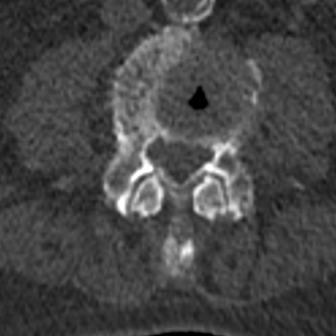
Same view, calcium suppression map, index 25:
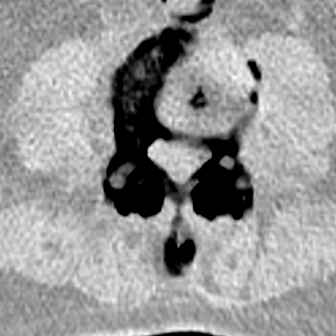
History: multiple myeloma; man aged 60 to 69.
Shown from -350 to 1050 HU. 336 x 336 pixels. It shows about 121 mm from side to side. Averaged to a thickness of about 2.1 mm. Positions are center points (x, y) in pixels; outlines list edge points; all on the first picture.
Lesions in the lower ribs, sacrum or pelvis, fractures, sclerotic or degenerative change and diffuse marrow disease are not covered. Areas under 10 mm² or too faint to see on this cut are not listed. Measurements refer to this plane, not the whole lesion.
Top picture: spine CT, axial close-up, conventional image; unenhanced low-dose dual-energy scan.
Region: lumbar spine.
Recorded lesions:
[{"label": "focal osteolytic lesion", "size": "0.6 x 0.3 cm", "location": "center (140, 72)"},
{"label": "focal osteolytic lesion", "size": "0.4 x 0.3 cm", "location": "center (225, 161)"}]